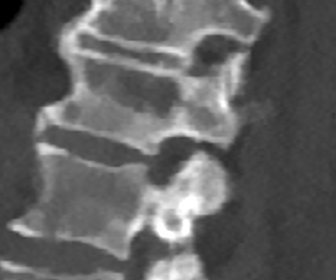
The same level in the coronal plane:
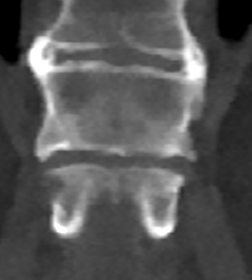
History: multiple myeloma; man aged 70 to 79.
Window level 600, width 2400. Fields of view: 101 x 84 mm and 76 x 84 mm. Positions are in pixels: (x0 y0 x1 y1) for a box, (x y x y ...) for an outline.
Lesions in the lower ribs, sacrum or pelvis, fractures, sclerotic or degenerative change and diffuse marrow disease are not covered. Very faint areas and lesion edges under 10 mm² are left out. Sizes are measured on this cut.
Sagittal and coronal CT close-ups of one vertebra, virtual monoenergetic reconstruction at 40 keV; low-dose, no contrast.
The pictures show the thoracic and lumbar spine.
Centered on T12. Also in view: T11, L1 and L2.
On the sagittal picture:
Lytic lesion, 19 x 12 mm, at (118 70 178 118).
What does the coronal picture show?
Partly visible lytic lesion, at (70 0 166 15). 12 x 10 mm lytic lesion, at (60 72 99 111).
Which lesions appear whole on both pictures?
Sagittal (118 70 178 118) matches coronal (60 72 99 111); AP 18 mm, transverse 12 mm, craniocaudal 14 mm.